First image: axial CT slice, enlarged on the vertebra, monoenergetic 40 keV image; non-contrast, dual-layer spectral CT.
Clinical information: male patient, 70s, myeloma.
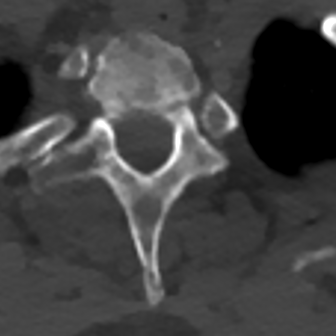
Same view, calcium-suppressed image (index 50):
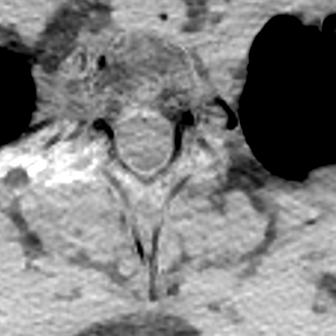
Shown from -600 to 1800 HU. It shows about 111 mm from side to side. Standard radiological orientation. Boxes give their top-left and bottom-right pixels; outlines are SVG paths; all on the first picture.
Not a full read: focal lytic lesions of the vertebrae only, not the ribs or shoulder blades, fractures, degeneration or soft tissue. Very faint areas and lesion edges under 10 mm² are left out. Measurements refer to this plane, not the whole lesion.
Thoracic spine.
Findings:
8 mm osteolytic lesion, at x1=123 y1=29 x2=139 y2=52.